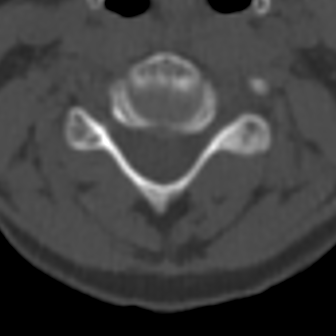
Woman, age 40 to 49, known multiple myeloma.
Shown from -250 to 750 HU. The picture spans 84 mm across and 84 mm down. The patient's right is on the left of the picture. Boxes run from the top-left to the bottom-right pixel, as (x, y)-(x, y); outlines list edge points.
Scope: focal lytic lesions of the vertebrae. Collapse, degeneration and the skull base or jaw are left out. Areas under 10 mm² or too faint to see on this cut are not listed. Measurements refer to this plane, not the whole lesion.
Axial CT slice, enlarged on the vertebra, monoenergetic 120 keV image; unenhanced low-dose dual-energy scan.
Cervical spine.
Vertebra: (63, 83)-(269, 207).
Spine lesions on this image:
No focal lytic lesion is marked on this image.